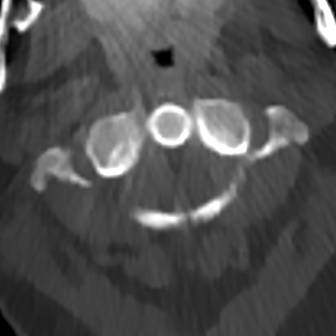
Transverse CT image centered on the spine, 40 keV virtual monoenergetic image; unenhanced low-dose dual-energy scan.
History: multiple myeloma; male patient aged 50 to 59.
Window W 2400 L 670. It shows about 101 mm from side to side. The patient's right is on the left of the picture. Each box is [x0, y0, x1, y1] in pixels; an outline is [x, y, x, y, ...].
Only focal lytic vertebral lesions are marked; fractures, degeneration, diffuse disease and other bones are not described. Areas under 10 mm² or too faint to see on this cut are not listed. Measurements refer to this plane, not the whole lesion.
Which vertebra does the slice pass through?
The slice cuts parts of C1 and C2.
Vertebra: [31, 99, 307, 225].
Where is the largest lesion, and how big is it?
No focal lytic lesion is marked on this image.